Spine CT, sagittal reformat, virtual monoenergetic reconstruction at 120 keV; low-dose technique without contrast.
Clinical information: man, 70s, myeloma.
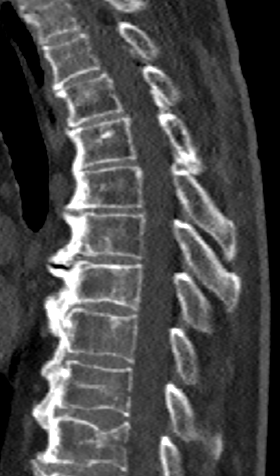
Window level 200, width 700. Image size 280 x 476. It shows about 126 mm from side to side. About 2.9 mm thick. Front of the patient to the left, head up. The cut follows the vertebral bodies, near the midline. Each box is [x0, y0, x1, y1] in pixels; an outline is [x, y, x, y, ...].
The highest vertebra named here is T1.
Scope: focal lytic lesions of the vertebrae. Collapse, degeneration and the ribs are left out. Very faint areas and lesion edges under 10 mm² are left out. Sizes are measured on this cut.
Vertebrae in view: T1 to T10.
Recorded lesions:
[{"label": "osteolytic lesion", "size": "9 mm", "location": "[82, 277, 95, 295]"},
{"label": "osteolytic lesion", "size": "13 mm", "location": "[60, 423, 75, 447]"}]